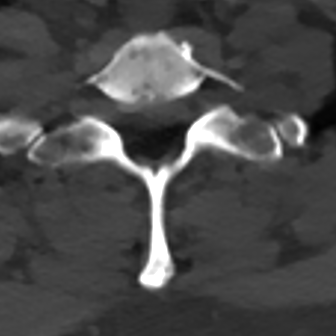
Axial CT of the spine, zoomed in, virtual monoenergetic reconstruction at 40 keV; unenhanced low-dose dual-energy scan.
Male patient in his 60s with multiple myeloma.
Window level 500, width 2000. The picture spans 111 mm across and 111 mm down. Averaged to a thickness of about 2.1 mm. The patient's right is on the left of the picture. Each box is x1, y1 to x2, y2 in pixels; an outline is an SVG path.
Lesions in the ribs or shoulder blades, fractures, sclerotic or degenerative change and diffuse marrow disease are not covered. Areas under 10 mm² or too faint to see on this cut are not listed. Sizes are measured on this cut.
Cervical and thoracic spine.
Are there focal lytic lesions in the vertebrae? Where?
No lytic lesion was outlined on this cut.